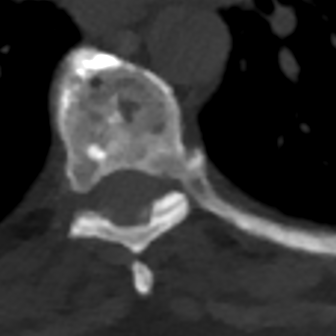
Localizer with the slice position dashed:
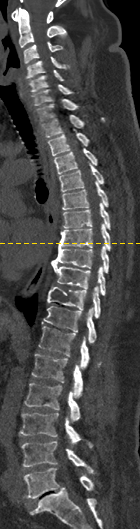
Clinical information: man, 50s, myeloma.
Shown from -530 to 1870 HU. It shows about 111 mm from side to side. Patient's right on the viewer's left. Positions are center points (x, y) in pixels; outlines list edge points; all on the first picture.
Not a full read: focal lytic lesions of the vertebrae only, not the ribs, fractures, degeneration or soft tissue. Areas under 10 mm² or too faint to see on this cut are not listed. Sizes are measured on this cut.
Top picture: axial CT slice, enlarged on the vertebra, virtual monoenergetic reconstruction at 40 keV; low-dose, no contrast.
The slice cuts parts of T6, T7 and T8.
Findings:
Focal lytic lesion, 8 mm, at center (128, 110).